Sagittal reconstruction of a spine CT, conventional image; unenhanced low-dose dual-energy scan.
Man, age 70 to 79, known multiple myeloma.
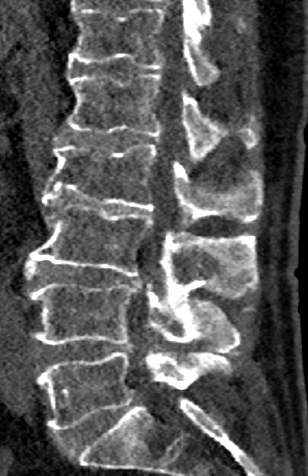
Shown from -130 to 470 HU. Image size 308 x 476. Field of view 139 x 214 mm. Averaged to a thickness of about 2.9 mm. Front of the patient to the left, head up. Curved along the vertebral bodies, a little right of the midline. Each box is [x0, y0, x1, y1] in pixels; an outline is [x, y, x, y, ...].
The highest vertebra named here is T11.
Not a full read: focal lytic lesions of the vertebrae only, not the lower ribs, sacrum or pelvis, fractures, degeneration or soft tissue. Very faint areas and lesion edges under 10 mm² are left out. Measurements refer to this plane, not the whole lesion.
The image shows T11 to L5.
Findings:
| Label | Size on this cut | Position |
|---|---|---|
| focal osteolytic lesion | 10 mm | [81, 102, 91, 123] |
| focal osteolytic lesion | 14 mm | outline [177, 254, 182, 254, 191, 264, 189, 273, 191, 278, 184, 283, 180, 282, 175, 275, 173, 256] |
| focal osteolytic lesion | 6 mm | [54, 325, 65, 332] |